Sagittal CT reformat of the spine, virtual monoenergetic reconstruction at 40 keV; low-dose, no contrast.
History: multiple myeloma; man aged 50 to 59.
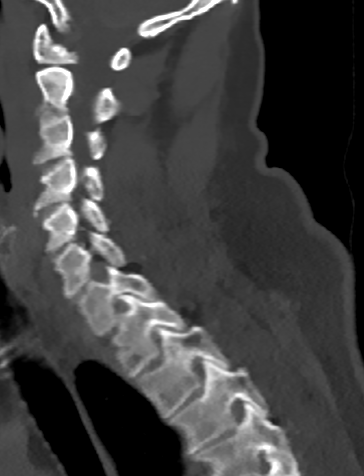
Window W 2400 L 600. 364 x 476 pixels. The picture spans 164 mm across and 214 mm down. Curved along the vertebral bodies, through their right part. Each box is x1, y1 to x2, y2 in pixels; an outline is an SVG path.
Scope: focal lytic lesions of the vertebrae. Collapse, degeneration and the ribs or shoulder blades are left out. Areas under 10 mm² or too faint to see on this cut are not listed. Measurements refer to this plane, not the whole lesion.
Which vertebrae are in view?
The image shows C1 to T5.
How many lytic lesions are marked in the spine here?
One osteolytic lesion.
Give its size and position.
- 6 by 3 mm osteolytic lesion, at x1=186 y1=335 x2=199 y2=342.